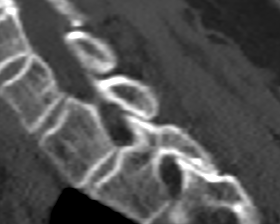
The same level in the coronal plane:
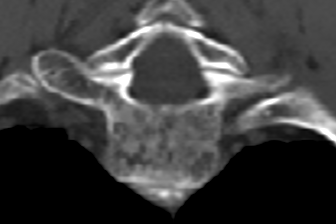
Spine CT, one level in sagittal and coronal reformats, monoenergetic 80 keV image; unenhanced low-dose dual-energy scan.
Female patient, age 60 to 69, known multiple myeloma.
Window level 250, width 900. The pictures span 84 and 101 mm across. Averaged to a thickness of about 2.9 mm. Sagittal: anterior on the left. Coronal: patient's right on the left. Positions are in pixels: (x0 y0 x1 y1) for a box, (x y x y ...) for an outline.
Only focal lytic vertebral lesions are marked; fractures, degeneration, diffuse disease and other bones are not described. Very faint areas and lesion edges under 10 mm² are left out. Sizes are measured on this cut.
The pictures show the cervical and thoracic spine.
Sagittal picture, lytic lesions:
Focal osteolytic lesion, 15 mm, outline (55 135 67 152 83 163 86 168 82 175 72 175 65 168 64 161 49 149). 10 mm focal osteolytic lesion, at (117 191 146 211).
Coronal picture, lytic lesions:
8 mm focal osteolytic lesion, at (113 151 140 165). Focal osteolytic lesion, 8 mm, at (191 153 213 175).
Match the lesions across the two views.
The lesion at (49 135 86 175) (sagittal) is the one at (191 153 213 175) (coronal).